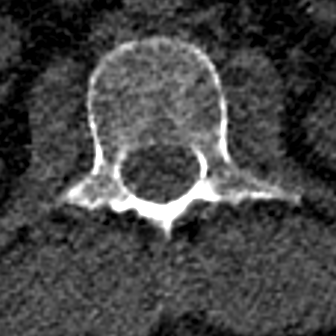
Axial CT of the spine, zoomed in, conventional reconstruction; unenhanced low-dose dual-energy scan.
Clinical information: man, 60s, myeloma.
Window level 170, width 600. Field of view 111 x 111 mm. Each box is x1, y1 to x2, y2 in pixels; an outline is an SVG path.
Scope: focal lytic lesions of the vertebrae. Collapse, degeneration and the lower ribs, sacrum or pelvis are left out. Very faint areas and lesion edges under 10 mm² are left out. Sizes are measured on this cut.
Lumbar spine.
The slice passes through L2.
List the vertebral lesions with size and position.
| Finding | Size | Location |
|---|---|---|
| osteolytic lesion | 20 x 10 mm | outline M98 100L112 101L117 119L125 122L124 126H119L114 131L112 143L116 149L110 158L103 155L107 148L97 137V125L103 118L100 114L94 113V102Z |